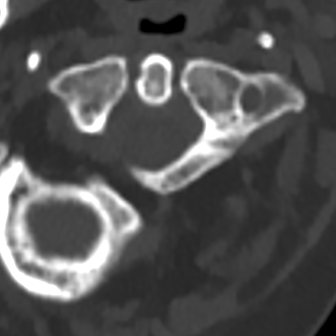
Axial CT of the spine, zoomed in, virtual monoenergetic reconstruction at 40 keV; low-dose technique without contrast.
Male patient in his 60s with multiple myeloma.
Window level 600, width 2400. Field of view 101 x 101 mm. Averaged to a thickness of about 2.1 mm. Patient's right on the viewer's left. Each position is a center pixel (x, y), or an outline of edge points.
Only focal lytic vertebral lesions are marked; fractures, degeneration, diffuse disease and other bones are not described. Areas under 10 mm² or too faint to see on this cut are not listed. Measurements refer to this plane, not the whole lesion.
The slice cuts parts of C1 and C2.
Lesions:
No focal lytic lesion is marked on this image.